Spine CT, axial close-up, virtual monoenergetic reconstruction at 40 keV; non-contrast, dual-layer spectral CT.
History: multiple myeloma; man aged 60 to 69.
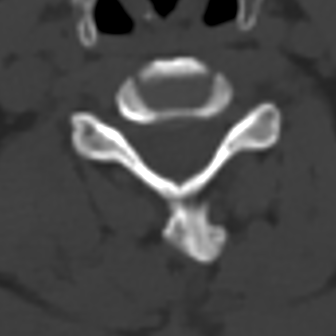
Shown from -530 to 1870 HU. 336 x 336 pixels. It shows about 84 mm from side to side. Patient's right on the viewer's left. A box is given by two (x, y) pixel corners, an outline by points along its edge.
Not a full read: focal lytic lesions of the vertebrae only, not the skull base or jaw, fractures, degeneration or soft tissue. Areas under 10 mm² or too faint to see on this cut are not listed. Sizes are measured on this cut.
Region: cervical spine.
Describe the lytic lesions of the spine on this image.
No lytic lesion was outlined on this cut.